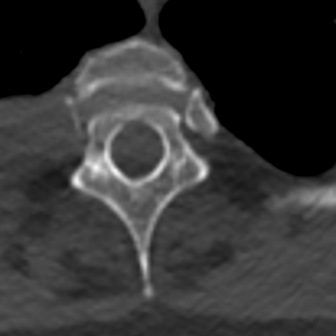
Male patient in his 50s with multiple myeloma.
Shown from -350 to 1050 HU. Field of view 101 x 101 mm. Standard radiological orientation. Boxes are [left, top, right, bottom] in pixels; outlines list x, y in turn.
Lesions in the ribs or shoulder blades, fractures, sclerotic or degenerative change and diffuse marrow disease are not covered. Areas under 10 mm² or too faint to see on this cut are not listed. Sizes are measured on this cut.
Axial CT slice, enlarged on the vertebra, conventional reconstruction; low-dose, no contrast.
Region: thoracic spine.
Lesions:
No lytic lesion is recorded on this cut.